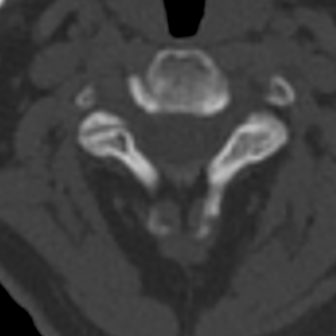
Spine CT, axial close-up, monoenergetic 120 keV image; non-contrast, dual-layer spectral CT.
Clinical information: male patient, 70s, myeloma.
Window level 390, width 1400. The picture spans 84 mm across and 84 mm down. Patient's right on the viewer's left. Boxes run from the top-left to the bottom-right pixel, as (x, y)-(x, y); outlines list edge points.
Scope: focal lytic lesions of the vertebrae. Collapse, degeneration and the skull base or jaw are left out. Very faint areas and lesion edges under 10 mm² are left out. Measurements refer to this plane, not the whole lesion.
Levels in the slice: C2 and C3.
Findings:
No focal lytic lesion is marked on this image.